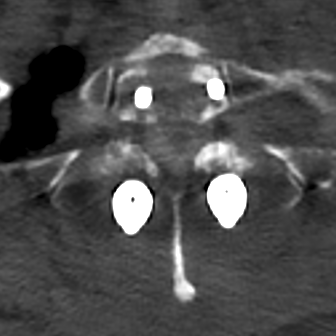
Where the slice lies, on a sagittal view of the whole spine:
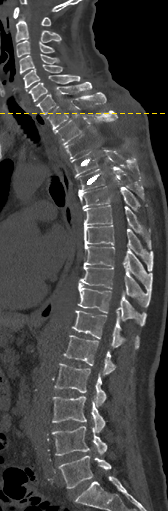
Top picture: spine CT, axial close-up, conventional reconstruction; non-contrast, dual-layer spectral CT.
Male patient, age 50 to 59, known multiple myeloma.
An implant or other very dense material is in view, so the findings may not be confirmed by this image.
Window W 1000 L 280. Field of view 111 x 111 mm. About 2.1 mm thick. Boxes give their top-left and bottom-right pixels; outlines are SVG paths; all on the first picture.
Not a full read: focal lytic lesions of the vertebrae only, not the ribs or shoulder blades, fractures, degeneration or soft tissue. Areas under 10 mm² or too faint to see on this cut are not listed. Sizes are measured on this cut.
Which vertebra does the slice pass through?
Levels in the slice: C7, T1 and T2.
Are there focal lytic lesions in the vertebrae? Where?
No lytic lesion is recorded on this cut.